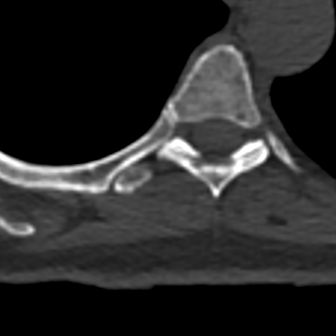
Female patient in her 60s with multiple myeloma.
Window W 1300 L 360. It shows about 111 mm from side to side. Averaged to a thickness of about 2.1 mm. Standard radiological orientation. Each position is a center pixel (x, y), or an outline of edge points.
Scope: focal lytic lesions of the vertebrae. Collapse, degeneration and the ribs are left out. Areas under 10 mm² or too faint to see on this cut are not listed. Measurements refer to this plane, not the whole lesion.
Axial CT of the spine, zoomed in, conventional reconstruction; unenhanced low-dose dual-energy scan.
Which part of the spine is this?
Region: thoracic spine.
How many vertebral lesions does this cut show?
No lytic lesion was outlined on this cut.